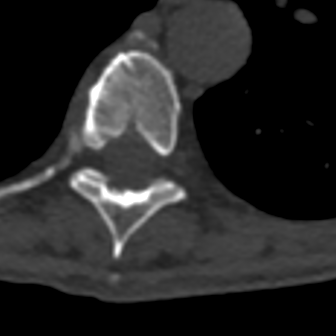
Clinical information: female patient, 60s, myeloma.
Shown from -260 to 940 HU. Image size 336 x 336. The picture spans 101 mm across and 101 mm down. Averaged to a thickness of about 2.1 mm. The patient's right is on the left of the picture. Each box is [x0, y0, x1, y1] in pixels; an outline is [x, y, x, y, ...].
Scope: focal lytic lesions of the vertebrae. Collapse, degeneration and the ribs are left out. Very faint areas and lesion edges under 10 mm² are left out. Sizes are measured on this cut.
Axial CT slice, enlarged on the vertebra, standard (polyenergetic) image; low-dose, no contrast.
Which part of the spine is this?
Thoracic spine.
The vertebra's cross-section is at [72, 50, 184, 255].
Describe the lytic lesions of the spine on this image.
No focal lytic lesion is marked on this image.